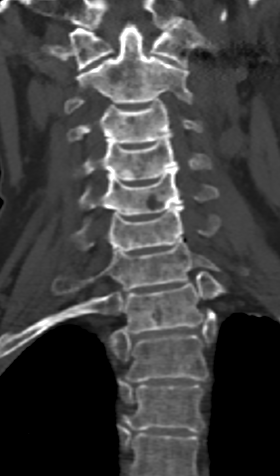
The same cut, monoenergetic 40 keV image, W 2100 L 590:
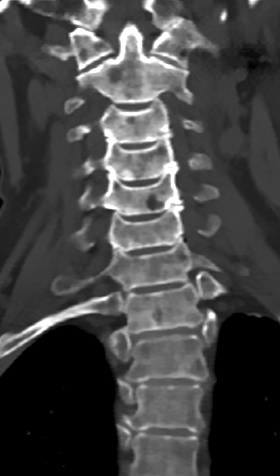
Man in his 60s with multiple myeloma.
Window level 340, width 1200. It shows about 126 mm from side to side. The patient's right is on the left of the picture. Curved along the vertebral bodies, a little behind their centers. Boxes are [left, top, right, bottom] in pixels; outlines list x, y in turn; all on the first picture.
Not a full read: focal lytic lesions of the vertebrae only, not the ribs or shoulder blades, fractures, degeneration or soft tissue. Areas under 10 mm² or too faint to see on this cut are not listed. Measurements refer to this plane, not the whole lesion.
First image: coronal CT reformat of the spine, conventional image; low-dose, no contrast.
Levels shown: C1 to T4.
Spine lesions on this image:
[{"label": "osteolytic lesion", "size": "1.5 x 0.6 cm", "location": "[111, 57, 135, 80]"},
{"label": "osteolytic lesion", "size": "0.4 x 0.4 cm", "location": "[156, 147, 164, 155]"},
{"label": "osteolytic lesion", "size": "0.8 x 0.6 cm", "location": "[146, 195, 162, 209]"},
{"label": "osteolytic lesion", "size": "0.5 x 0.3 cm", "location": "[176, 251, 185, 260]"}]